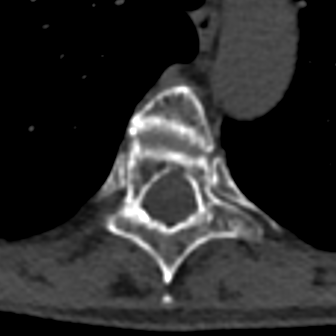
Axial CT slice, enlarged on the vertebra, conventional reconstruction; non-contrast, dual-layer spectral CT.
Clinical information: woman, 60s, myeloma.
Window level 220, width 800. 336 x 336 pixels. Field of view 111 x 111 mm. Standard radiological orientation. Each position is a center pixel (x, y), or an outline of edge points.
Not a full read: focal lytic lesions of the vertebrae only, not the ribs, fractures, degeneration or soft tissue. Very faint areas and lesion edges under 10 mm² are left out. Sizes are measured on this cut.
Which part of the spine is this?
Region: thoracic spine.
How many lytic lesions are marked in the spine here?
Two lytic lesions.
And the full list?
1.1 x 0.5 cm lytic lesion, at center (167, 104).
0.5 x 0.3 cm lytic lesion, at center (146, 172).